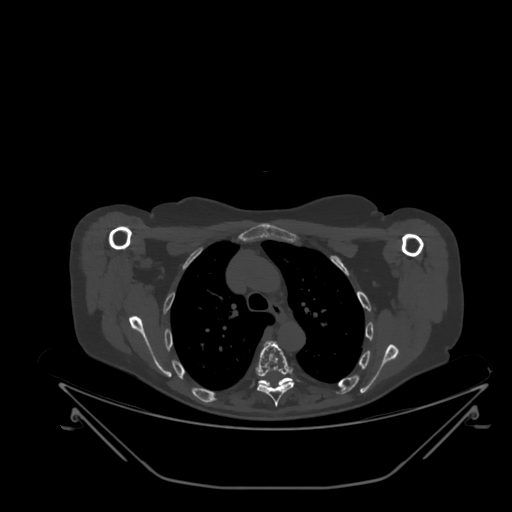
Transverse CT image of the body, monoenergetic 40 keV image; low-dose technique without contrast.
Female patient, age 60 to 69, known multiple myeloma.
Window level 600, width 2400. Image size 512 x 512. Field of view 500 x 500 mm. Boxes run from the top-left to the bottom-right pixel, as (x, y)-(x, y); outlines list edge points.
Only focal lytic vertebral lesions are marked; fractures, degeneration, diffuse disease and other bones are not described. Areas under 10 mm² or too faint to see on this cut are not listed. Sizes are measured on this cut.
The slice lies in the thoracic spine.
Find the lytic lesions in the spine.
24 by 19 mm osteolytic lesion, seen as 2 separate areas, of which the first was measured, (261, 348)-(283, 368) and (262, 368)-(266, 371).
In all, one osteolytic lesion on this image.